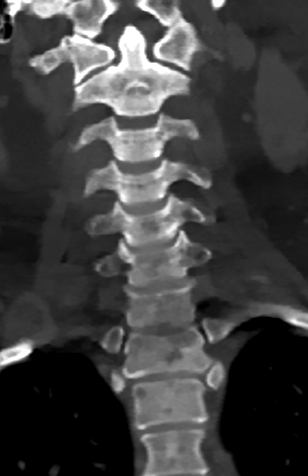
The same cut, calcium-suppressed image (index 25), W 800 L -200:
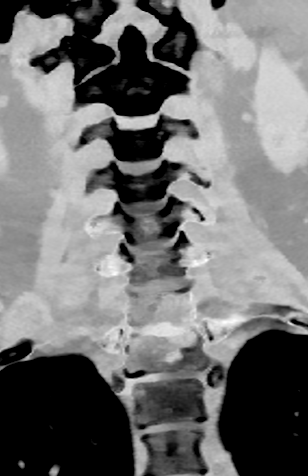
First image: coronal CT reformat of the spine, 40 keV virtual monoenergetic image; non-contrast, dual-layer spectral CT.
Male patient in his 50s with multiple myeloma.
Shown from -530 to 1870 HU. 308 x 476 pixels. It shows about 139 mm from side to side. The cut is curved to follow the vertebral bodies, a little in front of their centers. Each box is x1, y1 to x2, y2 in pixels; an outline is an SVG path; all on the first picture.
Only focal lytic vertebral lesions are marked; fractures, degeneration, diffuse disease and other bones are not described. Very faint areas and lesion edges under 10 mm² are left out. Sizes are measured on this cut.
Levels shown: C1 to T3.
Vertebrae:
C1: x1=29 y1=18 x2=198 y2=83
C2: x1=74 y1=26 x2=189 y2=116
C3: x1=77 y1=114 x2=198 y2=161
C4: x1=84 y1=160 x2=210 y2=205
C5: x1=87 y1=196 x2=214 y2=246
C6: x1=93 y1=230 x2=211 y2=285
C7: x1=127 y1=286 x2=195 y2=326
T1: x1=123 y1=326 x2=211 y2=377
T2: x1=131 y1=378 x2=206 y2=429
T3: x1=141 y1=429 x2=207 y2=475
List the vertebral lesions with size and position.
Focal lytic lesion, 8 x 6 mm, at x1=141 y1=220 x2=157 y2=233. 4 x 3 mm focal lytic lesion, at x1=136 y1=389 x2=145 y2=396.
Summary: two focal lytic lesions. The largest measures 8 x 6 mm.